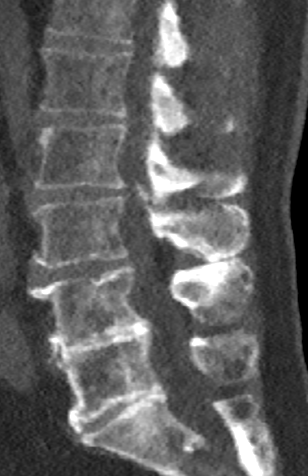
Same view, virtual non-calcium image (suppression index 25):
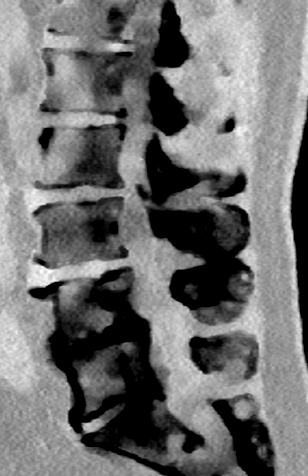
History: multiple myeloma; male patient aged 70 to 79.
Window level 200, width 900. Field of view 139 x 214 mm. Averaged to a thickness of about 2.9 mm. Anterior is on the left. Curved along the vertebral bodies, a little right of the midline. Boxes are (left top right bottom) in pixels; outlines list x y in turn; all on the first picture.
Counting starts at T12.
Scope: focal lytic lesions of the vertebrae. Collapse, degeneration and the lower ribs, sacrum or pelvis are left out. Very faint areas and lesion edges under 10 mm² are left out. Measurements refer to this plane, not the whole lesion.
Top picture: sagittal reconstruction of a spine CT, monoenergetic 80 keV image; low-dose technique without contrast.
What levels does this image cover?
Levels shown: T12 to L5.
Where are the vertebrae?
T12: (48 0 188 65)
L1: (40 49 233 133)
L2: (35 124 245 197)
L3: (33 197 249 267)
L4: (30 258 253 352)
L5: (59 329 258 425)
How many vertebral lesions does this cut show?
Five lytic lesions.
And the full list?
8 x 5 mm lytic lesion, at (57 55 70 70).
4 x 3 mm lytic lesion, at (49 171 56 179).
13 x 7 mm lytic lesion, at (61 284 76 313).
12 x 10 mm lytic lesion, in 2 parts (size of the first), (87 310 114 331) and (109 279 125 289).
17 x 11 mm lytic lesion, at (81 358 108 389).